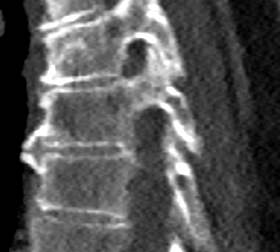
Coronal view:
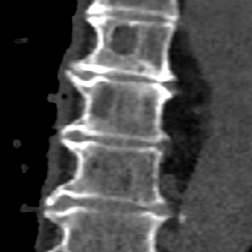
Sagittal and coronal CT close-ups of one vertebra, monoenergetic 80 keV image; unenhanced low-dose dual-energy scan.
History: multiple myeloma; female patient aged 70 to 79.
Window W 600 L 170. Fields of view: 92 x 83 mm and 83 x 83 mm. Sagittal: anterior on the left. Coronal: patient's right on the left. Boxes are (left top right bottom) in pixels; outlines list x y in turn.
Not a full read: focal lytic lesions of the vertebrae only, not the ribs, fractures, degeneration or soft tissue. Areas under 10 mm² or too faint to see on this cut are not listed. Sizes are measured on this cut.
Region: thoracic spine.
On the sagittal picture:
Focal osteolytic lesion, 6 x 3 mm, at (108 20 118 37).
Focal osteolytic lesion, 13 x 5 mm, at (58 97 74 134).
Focal osteolytic lesion, 8 x 5 mm, at (108 92 122 113).
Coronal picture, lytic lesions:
- Focal osteolytic lesion, 10 x 8 mm, seen as 2 separate areas, of which the first was measured, (112 26 137 53) and (143 36 158 59).
- Focal osteolytic lesion, 11 x 6 mm, at (92 87 112 118).
- Focal osteolytic lesion, 7 x 3 mm, at (89 160 110 171).
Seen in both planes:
The lesion at (58 97 74 134) (sagittal) is the one at (92 87 112 118) (coronal): 5 mm front to back, 7 mm side to side, 12 mm tall.